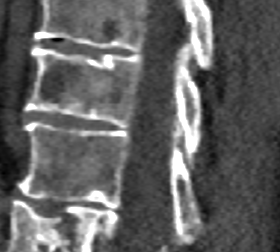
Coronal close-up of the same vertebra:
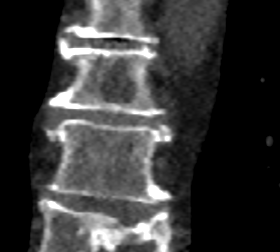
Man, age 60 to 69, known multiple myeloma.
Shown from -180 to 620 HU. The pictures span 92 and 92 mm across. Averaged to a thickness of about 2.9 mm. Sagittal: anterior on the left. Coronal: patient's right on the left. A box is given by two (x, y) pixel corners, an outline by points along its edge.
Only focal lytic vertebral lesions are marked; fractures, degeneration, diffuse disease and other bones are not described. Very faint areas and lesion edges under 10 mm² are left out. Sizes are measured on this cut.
Sagittal and coronal CT close-ups of one vertebra, conventional reconstruction; low-dose technique without contrast.
The pictures show the thoracic spine.
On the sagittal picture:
Focal lytic lesion, 7 x 4 mm, at (103, 20)-(116, 39).
Focal lytic lesion, 15 x 10 mm, at (40, 63)-(78, 102).
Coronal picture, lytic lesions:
Focal lytic lesion, 15 x 11 mm, at (100, 58)-(135, 102).
Focal lytic lesion, partly visible, at (116, 245)-(146, 251).
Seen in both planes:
The lesion at (40, 63)-(78, 102) (sagittal) is the one at (100, 58)-(135, 102) (coronal).